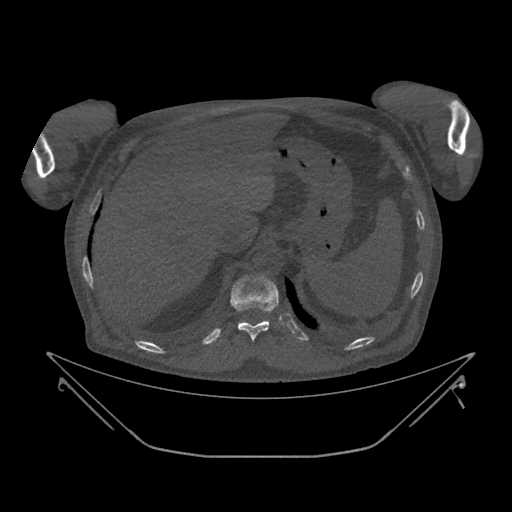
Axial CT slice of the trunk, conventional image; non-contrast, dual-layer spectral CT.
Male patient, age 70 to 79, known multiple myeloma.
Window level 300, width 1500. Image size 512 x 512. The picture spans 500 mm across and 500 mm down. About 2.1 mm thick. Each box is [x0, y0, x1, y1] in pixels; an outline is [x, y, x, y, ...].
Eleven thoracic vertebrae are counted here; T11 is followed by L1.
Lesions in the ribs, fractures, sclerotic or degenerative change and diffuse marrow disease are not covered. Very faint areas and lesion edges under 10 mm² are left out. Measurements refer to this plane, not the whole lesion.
Region: thoracic spine.
The vertebra's cross-section is at [230, 280, 277, 339].
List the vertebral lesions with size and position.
No focal lytic lesion is marked on this image.